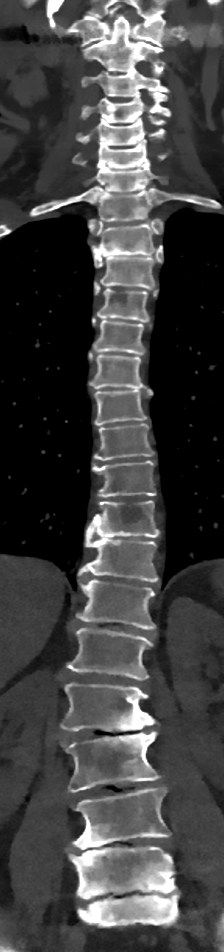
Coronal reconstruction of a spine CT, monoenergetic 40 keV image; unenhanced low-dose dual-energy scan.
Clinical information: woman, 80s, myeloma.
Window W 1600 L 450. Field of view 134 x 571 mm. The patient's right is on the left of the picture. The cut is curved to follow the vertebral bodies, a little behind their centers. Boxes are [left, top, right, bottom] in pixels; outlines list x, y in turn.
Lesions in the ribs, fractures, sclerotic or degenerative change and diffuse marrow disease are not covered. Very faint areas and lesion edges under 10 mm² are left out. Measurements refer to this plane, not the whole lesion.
The image shows C1 to L5.
Levels:
C1: [68, 16, 187, 46]; C2: [83, 15, 165, 71]; C3: [82, 69, 168, 96]; C4: [81, 93, 170, 122]; C5: [77, 116, 165, 145]; C6: [72, 140, 165, 168]; C7: [92, 163, 166, 191]; T1: [97, 191, 152, 221]; T2: [99, 224, 154, 255]; T3: [101, 257, 154, 289]; T4: [97, 286, 148, 321]; T5: [94, 320, 143, 354]; T6: [91, 355, 141, 388]; T7: [94, 390, 146, 424]; T8: [94, 424, 153, 460]; T9: [93, 461, 156, 497]; T10: [86, 501, 159, 537]; T11: [80, 538, 157, 581]; T12: [77, 580, 154, 628]; L1: [68, 628, 152, 678]; L2: [60, 684, 155, 730]; L3: [66, 732, 158, 791]; L4: [73, 788, 170, 848]; L5: [69, 847, 176, 898]
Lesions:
Lytic lesion, 0.8 x 0.5 cm, at [115, 109, 127, 117].
Lytic lesion, 1.4 x 1.1 cm, at [109, 286, 126, 305].
Lytic lesion, 1.6 x 1.3 cm, at [121, 505, 145, 526].
Lytic lesion, 1.1 x 0.7 cm, at [112, 698, 129, 709].